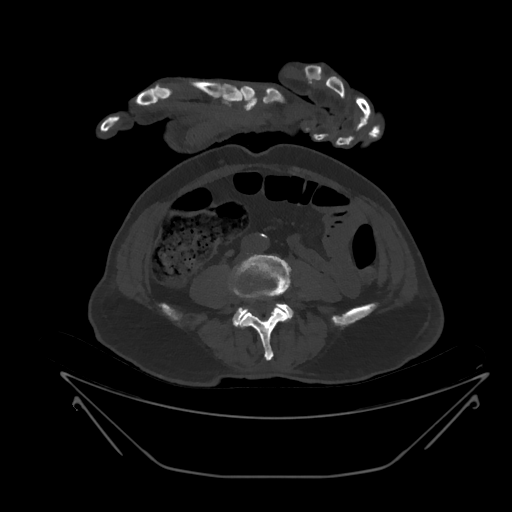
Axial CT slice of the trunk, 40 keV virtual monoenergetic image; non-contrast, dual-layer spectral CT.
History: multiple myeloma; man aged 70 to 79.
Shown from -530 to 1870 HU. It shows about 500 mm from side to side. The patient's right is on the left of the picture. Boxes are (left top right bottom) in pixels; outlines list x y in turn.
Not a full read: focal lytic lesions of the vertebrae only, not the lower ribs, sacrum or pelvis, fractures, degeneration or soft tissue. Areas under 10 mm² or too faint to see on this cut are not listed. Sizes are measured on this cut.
Lumbar spine.
The slice cuts parts of L4 and L5.
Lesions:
No lytic lesion is recorded on this cut.